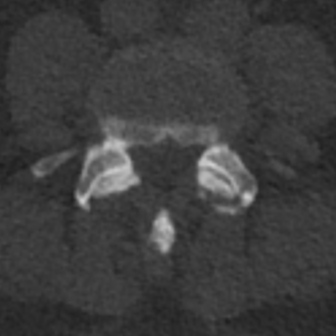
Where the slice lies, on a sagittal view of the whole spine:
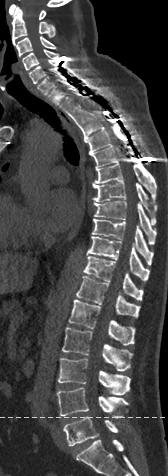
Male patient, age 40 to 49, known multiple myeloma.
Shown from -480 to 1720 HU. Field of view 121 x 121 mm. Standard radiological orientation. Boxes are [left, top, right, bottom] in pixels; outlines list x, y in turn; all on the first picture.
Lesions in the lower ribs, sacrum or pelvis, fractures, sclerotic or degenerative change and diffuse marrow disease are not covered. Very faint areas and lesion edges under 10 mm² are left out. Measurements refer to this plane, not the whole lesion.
Top picture: axial CT of the spine, zoomed in, conventional reconstruction; low-dose, no contrast.
Levels in the slice: L4 and L5.
Spine lesions on this image:
No focal lytic lesion is marked on this image.